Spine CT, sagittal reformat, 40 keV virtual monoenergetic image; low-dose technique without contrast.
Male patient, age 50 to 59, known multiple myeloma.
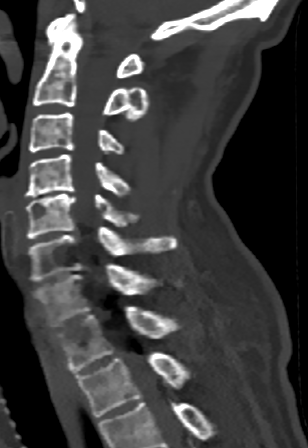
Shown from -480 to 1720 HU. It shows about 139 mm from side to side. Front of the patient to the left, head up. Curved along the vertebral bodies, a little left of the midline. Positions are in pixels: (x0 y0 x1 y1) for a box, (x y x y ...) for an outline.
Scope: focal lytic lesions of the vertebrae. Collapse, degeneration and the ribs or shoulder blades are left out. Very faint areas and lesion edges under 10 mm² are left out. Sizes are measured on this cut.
Levels shown: C1 to T3.
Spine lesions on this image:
7 by 4 mm osteolytic lesion, in 2 parts (size of the first), (63 82 71 96) and (46 72 54 82). 8 by 6 mm osteolytic lesion, at (33 203 45 219). 18 by 11 mm osteolytic lesion, at (42 243 77 272). Osteolytic lesion, 9 by 5 mm, at (74 279 86 296). 6 by 5 mm osteolytic lesion, at (78 337 88 350).
Summary: five osteolytic lesions. Largest: 18 by 11 mm.